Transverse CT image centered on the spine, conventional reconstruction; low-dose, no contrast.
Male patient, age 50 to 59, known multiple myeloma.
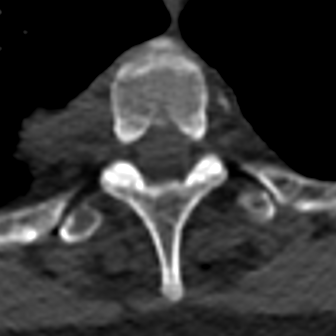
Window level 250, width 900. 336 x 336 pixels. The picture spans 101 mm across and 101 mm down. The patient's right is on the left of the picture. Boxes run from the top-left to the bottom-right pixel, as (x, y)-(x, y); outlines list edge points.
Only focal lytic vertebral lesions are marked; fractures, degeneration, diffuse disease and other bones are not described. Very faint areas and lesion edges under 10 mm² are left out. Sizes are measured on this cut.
The slice lies in the thoracic spine.
The vertebra's cross-section is at (101, 53)-(223, 299).
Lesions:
No lytic lesion was outlined on this cut.